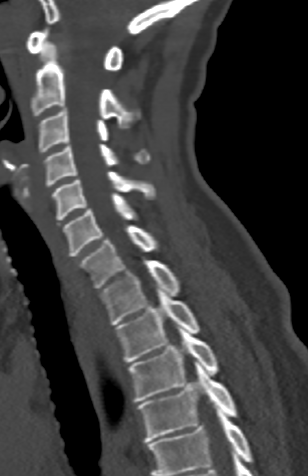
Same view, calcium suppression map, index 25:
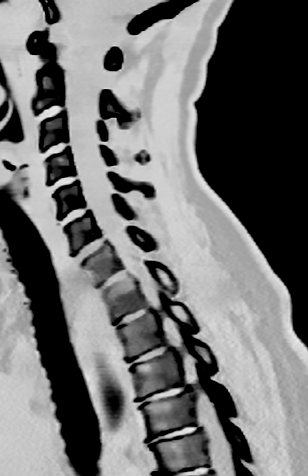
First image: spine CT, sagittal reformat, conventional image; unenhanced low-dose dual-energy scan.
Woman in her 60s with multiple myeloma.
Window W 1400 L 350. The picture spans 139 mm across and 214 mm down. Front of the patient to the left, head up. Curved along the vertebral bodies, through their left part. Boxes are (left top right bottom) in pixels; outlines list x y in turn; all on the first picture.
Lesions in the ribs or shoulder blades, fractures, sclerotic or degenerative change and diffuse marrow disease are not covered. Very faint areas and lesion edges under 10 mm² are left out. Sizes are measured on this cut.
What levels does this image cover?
The image shows C1 to T6.
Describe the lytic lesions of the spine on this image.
No focal lytic lesion is marked on this image.